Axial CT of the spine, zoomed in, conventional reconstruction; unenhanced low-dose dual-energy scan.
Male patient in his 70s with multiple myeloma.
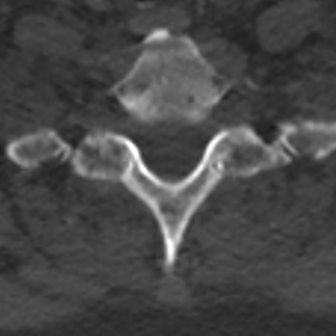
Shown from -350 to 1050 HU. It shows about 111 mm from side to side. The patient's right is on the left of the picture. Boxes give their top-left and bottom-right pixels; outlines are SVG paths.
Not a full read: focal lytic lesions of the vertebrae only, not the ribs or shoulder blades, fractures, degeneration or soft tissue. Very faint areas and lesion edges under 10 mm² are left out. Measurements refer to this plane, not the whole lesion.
Cervical and thoracic spine.
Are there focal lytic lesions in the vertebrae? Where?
Lytic lesion, 8 x 5 mm, at x1=129 y1=73 x2=149 y2=90.
In all, one lytic lesion on this image.